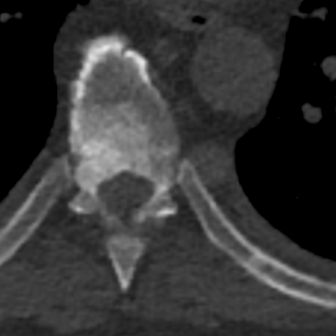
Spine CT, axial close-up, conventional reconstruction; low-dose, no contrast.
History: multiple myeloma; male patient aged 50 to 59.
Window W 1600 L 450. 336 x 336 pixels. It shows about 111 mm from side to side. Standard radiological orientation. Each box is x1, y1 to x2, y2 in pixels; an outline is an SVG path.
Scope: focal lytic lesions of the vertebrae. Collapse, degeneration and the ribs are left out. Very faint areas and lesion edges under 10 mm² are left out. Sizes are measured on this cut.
Region: thoracic spine.
The slice cuts parts of T8 and T9.
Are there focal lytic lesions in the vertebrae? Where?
Lytic lesion, 16 x 6 mm, at x1=95 y1=85 x2=141 y2=103.